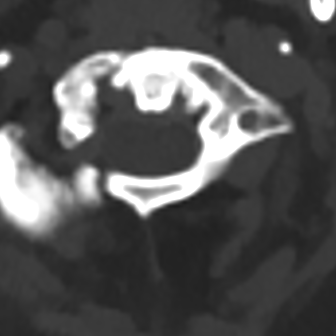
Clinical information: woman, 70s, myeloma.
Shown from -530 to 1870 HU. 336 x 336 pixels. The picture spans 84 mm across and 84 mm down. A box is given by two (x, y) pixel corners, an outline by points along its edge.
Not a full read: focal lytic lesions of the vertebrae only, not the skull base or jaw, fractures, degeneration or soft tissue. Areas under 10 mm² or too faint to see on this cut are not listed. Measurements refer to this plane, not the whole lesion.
Transverse CT image centered on the spine, monoenergetic 40 keV image; low-dose, no contrast.
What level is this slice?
The slice cuts parts of C1 and C2.
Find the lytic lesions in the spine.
No focal lytic lesion is marked on this image.